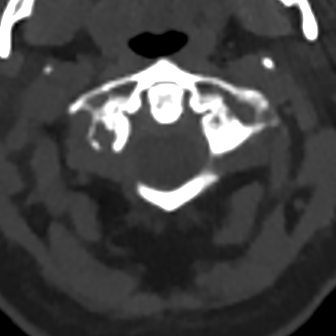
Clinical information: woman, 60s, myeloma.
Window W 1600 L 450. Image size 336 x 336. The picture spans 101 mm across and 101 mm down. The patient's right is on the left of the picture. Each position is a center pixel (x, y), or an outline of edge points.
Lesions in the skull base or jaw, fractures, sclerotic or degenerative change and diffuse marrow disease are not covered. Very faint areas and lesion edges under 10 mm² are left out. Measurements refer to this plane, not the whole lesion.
Transverse CT image centered on the spine, virtual monoenergetic reconstruction at 40 keV; non-contrast, dual-layer spectral CT.
Levels in the slice: C1 and C2.
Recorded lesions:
Focal lytic lesion, 8 mm, in 2 parts (size of the first), center (124, 88) and center (98, 100).
Total: one focal lytic lesion.